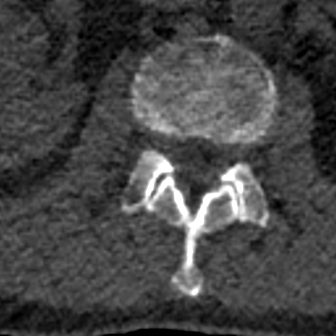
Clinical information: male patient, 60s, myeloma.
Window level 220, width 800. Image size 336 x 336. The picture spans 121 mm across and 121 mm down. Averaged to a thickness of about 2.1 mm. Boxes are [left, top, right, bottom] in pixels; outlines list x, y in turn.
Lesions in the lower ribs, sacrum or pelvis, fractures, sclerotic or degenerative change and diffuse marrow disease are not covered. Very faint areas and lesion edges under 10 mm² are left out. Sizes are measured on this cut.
Axial CT slice, enlarged on the vertebra, conventional reconstruction; low-dose technique without contrast.
Region: lumbar spine.
Vertebra: [122, 36, 276, 226].
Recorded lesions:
9 by 7 mm lytic lesion, in 2 parts (size of the first), [198, 41, 218, 63] and [223, 52, 239, 64].